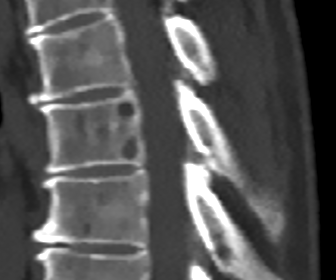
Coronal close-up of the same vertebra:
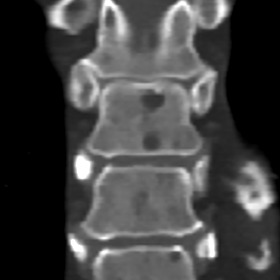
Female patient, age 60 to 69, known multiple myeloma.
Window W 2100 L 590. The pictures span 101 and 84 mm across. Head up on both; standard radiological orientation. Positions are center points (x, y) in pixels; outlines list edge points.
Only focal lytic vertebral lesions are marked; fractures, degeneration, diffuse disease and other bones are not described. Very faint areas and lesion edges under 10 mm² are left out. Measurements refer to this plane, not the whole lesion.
Two enlarged CT reformats of a vertebra, sagittal then coronal, monoenergetic 40 keV image; low-dose, no contrast.
Region: thoracic spine.
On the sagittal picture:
0.5 x 0.4 cm lytic lesion, at center (125, 109). Lytic lesion, 0.6 x 0.4 cm, at center (129, 148).
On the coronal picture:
0.7 x 0.6 cm lytic lesion, at center (153, 101). 0.6 x 0.4 cm lytic lesion, at center (152, 142).
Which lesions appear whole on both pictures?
The lesion at center (125, 109) (sagittal) is the one at center (153, 101) (coronal): 5 mm front to back, 7 mm side to side, 7 mm tall.
The lesion at center (129, 148) (sagittal) is the one at center (152, 142) (coronal): 4 mm front to back, 6 mm side to side, 6 mm tall.